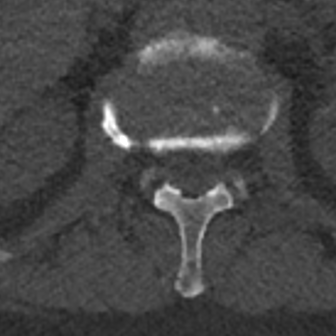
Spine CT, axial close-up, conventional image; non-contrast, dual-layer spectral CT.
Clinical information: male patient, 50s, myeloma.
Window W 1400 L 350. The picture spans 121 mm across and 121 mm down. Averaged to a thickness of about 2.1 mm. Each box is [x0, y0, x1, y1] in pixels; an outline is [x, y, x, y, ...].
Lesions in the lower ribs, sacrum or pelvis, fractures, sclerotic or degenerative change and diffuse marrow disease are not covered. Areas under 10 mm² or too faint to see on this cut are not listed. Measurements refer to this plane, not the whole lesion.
Region: lumbar spine.
Spine lesions on this image:
No lytic lesion was outlined on this cut.